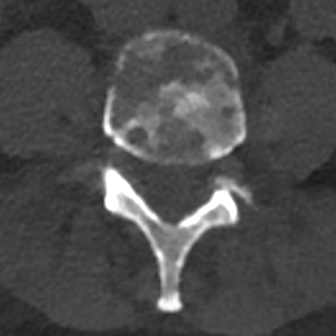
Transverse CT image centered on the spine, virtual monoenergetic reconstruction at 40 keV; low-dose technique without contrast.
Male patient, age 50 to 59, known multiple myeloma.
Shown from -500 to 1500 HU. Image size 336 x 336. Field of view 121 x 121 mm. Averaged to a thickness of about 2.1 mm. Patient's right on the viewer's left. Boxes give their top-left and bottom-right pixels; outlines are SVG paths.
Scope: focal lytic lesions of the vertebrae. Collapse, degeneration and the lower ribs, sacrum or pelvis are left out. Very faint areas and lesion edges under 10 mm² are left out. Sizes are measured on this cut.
Lumbar spine.
Level: L4.
The vertebra's cross-section is at x1=104 y1=31 x2=244 y2=309.
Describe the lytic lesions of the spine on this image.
46 x 24 mm osteolytic lesion, seen as 2 separate areas, of which the first was measured, outline M180 41H187L190 46L202 44L213 51L215 60L205 54L193 61V67L201 72L205 68L213 69L210 79L188 85L180 77L171 79L157 88L154 110L148 93L146 99L137 103L129 119L123 120L120 127L112 126V101L117 98V78L122 63L127 60V51L139 45L138 56L149 55L159 61L166 43L174 46Z and x1=215 y1=62 x2=237 y2=86. 29 x 14 mm osteolytic lesion, outline M175 118L185 119L188 122L189 132L197 131L205 136L206 139L201 144L200 157H195L191 150L180 157L176 153L172 155L156 154L154 151L147 153L143 148L129 144L125 137L128 131L140 128L147 135L148 146L156 149L166 141L158 134V127L166 121L172 122Z.
In all, two osteolytic lesions on this image. Largest: 46 x 24 mm.